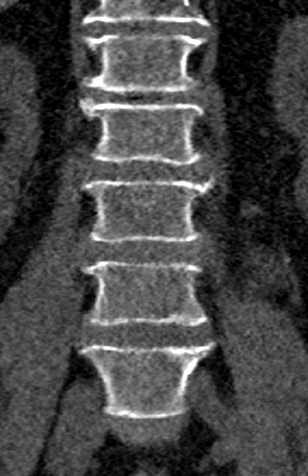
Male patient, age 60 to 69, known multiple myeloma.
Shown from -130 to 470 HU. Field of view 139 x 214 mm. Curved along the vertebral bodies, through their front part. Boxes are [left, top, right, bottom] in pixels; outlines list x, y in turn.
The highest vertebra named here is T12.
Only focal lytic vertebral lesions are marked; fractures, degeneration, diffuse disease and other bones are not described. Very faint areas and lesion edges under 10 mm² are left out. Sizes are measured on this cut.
Coronal reconstruction of a spine CT, conventional reconstruction; low-dose technique without contrast.
The image shows T12 to L5.
Vertebrae:
T12: [83, 0, 209, 25]
L1: [83, 35, 203, 92]
L2: [80, 100, 203, 164]
L3: [83, 181, 210, 242]
L4: [87, 262, 207, 325]
L5: [80, 344, 211, 417]
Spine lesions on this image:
Focal osteolytic lesion, partly shown, outline [144, 0, 181, 0, 181, 4, 189, 7, 192, 10, 192, 13, 185, 13, 183, 11, 183, 6, 179, 5, 168, 13, 151, 14, 149, 8, 146, 7]. 6 x 4 mm focal osteolytic lesion, at [145, 56, 154, 66].
Total: two focal osteolytic lesions.